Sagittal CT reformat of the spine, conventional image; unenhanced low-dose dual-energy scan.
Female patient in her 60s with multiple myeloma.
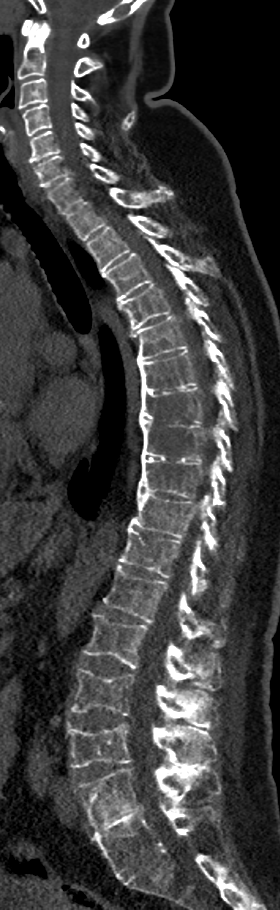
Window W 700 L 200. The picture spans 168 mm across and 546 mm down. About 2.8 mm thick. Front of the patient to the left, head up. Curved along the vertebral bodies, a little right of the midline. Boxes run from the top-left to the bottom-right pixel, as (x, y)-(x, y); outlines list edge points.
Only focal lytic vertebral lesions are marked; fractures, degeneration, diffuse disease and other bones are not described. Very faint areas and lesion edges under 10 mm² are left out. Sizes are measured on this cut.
Levels shown: C1 to L5.
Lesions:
- 6 x 4 mm lytic lesion, at (28, 50)-(35, 58).
- 12 x 5 mm lytic lesion, in 2 parts (size of the first), (131, 302)-(141, 321) and (142, 298)-(152, 312).
- 7 x 5 mm lytic lesion, at (158, 339)-(168, 348).
- 28 x 18 mm lytic lesion, in 2 parts (size of the first), outline (153, 426) (183, 428) (193, 436) (193, 444) (187, 447) (180, 456) (167, 456) (159, 453) (149, 443) (149, 432) and outline (169, 395) (184, 396) (186, 401) (184, 415) (187, 419) (185, 421) (180, 421) (178, 419) (155, 419) (153, 413) (148, 410) (147, 397) (159, 398).
- 23 x 13 mm lytic lesion, at (147, 464)-(184, 485).
- 14 x 6 mm lytic lesion, at (144, 500)-(154, 522).
- 14 x 8 mm lytic lesion, at (76, 736)-(90, 756).
- 12 x 9 mm lytic lesion, at (107, 774)-(125, 789).
- 9 x 7 mm lytic lesion, at (204, 775)-(215, 789).
- 10 x 5 mm lytic lesion, at (141, 829)-(151, 842).